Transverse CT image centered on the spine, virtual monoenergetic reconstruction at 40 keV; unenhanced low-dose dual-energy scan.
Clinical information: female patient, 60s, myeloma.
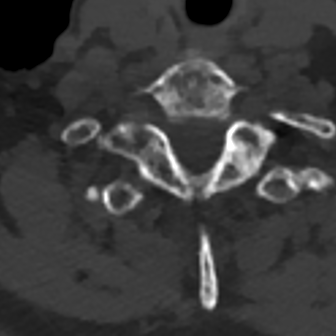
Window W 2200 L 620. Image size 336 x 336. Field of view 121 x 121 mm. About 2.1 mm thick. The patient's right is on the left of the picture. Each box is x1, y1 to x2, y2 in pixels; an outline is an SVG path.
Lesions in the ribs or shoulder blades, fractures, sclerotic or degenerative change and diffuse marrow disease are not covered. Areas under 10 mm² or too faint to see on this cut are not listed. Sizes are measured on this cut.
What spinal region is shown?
Cervical and thoracic spine.
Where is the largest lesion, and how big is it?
Osteolytic lesion, 1.6 x 1.1 cm, outline M196 70L205 79L199 90L203 107H195L186 101L189 90L197 84L195 78H189L187 83L180 87L170 82L173 76L192 73Z.